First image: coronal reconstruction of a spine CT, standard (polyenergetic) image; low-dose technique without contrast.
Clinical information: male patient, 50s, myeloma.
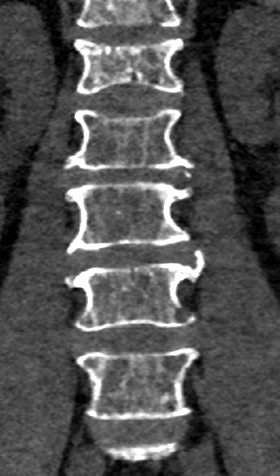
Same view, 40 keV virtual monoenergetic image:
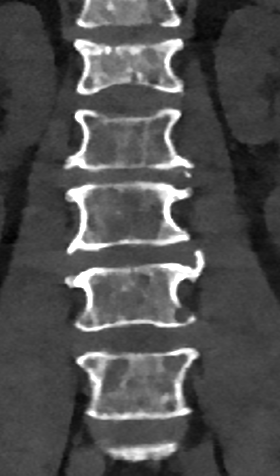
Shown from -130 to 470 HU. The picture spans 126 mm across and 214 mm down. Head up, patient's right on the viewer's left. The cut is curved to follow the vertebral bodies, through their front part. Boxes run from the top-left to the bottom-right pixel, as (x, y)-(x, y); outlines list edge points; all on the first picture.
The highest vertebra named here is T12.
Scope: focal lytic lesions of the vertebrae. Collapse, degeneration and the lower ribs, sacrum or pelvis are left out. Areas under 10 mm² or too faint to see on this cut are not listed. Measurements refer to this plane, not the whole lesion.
The image shows T12 to L5.
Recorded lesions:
| Finding | Size | Location |
|---|---|---|
| focal osteolytic lesion | partly visible | seen as 2 separate areas, (147, 0)-(170, 14) and (150, 14)-(169, 24) |
| focal osteolytic lesion | 0.5 x 0.4 cm | (84, 78)-(92, 87) |
| focal osteolytic lesion | 0.8 x 0.6 cm | (142, 49)-(157, 63) |
| focal osteolytic lesion | 0.8 x 0.5 cm | (143, 72)-(159, 83) |
| focal osteolytic lesion | 2.6 x 1.9 cm, attenuation near 70 HU | seen as 2 separate areas, of which the first was measured, outline (166, 116) (169, 120) (166, 122) (163, 130) (163, 140) (168, 149) (168, 159) (150, 164) (146, 163) (148, 157) (156, 152) (154, 150) (154, 141) (150, 138) (153, 133) (145, 130) (141, 133) (142, 137) (136, 140) (140, 147) (140, 162) (135, 162) (127, 151) (131, 141) (130, 137) (135, 132) (132, 128) (133, 125) (139, 122) (144, 122) (148, 125) (152, 121) and (84, 117)-(123, 161) |
| focal osteolytic lesion | 3.6 x 2.4 cm, attenuation near 70 HU | outline (104, 189) (116, 189) (119, 193) (125, 189) (152, 191) (162, 206) (163, 218) (158, 221) (160, 230) (157, 235) (138, 238) (131, 233) (116, 241) (102, 242) (113, 227) (103, 221) (105, 214) (102, 209) (92, 207) (89, 211) (94, 215) (97, 228) (90, 228) (86, 222) (86, 199) (92, 197) (94, 190) |
| focal osteolytic lesion | 2.4 x 1.4 cm, attenuation near 90 HU | (93, 280)-(144, 311) |
| focal osteolytic lesion | 0.6 x 0.4 cm | (135, 275)-(148, 284) |
| focal osteolytic lesion | 0.8 x 0.7 cm | (175, 308)-(191, 323) |
| focal osteolytic lesion | 2.1 x 0.8 cm, attenuation near 70 HU | seen as 2 separate areas, of which the first was measured, (100, 359)-(127, 397) and (86, 360)-(96, 367) |
| focal osteolytic lesion | 2.0 x 1.0 cm, attenuation near 60 HU | seen as 3 separate areas, of which the first was measured, outline (179, 355) (184, 355) (186, 360) (178, 371) (170, 373) (171, 375) (177, 376) (170, 381) (174, 391) (173, 393) (161, 391) (160, 389) (168, 380) (167, 372) (162, 362) (165, 356), (138, 397)-(148, 407) and (166, 403)-(174, 410) |